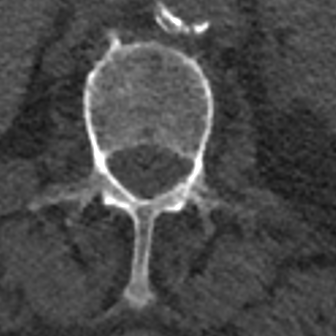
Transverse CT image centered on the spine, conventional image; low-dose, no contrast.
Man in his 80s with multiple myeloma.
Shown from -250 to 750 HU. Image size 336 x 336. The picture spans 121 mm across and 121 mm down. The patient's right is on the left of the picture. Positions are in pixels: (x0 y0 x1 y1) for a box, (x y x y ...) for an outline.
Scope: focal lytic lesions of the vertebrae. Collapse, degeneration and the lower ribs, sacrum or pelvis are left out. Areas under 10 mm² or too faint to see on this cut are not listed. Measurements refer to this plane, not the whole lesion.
Lumbar spine.
The slice passes through L1.
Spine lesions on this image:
No lytic lesion was outlined on this cut.